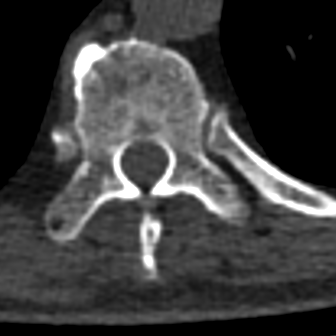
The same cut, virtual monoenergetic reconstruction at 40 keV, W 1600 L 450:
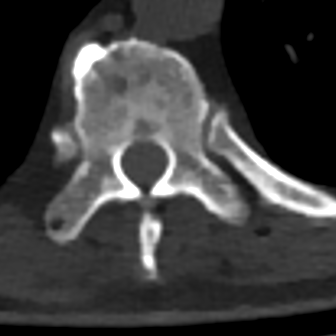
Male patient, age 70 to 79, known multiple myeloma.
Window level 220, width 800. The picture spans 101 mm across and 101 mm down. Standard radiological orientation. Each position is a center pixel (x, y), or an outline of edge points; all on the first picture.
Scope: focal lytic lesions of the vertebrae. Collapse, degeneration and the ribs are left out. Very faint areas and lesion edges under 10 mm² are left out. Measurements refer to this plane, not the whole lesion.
First image: axial CT of the spine, zoomed in, conventional image; low-dose, no contrast.
Thoracic spine.
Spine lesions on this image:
6 mm focal lytic lesion, at center (118, 84).
In all, one focal lytic lesion on this image.